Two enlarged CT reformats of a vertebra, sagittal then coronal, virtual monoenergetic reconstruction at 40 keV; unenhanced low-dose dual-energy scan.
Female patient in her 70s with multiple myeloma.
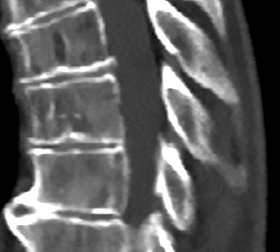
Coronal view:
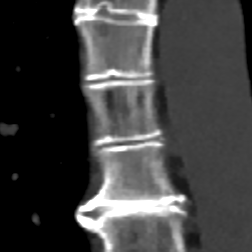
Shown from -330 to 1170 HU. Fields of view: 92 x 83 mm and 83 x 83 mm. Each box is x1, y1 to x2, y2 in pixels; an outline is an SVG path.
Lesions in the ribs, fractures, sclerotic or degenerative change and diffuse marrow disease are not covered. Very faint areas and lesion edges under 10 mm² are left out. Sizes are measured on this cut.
Region: thoracic spine.
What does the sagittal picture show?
10 mm focal osteolytic lesion, at x1=53 y1=33 x2=64 y2=61.
15 mm focal osteolytic lesion, outline M88 14L94 18L102 53L99 57H95V53L80 32V24L85 21Z.
16 mm focal osteolytic lesion, in 2 parts (size of the first), outline M58 92H66L71 99L74 104L73 115L76 119L83 116L86 118L89 124L86 131H76L72 123L68 121L66 113L62 114L64 121L58 126L55 115V95Z and x1=33 y1=95 x2=47 y2=128.
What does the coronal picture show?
- 15 mm focal osteolytic lesion, outline M109 89L131 108L128 117L117 120L113 133L112 123L107 116L105 106V92Z.